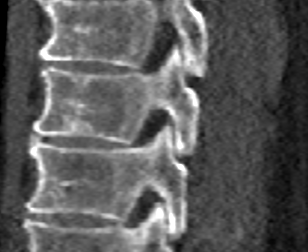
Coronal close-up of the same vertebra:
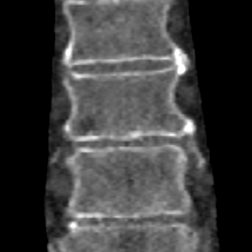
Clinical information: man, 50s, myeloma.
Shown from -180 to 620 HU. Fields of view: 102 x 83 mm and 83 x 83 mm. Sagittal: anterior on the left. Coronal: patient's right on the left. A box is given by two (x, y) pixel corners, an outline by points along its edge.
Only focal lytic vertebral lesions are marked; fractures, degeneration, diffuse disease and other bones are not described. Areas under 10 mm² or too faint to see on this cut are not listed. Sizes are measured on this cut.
Sagittal and coronal CT close-ups of one vertebra, standard (polyenergetic) image; unenhanced low-dose dual-energy scan.
Thoracic spine.
The pictures are centered on T9. Also in view: T8, T10 and T11.
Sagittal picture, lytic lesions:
- Lytic lesion, 13 mm, outline (98, 81) (108, 81) (112, 88) (121, 89) (123, 96) (117, 99) (117, 104) (121, 107) (118, 112) (111, 113) (113, 107) (106, 98) (85, 97) (93, 83).
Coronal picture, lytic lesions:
Lytic lesion, 13 mm, outline (88, 79) (94, 80) (96, 86) (105, 88) (102, 107) (93, 97) (79, 95) (71, 83).
Lytic lesion, 6 mm, at (78, 116)-(94, 131).
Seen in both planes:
Sagittal (85, 81)-(123, 114) matches coronal (71, 79)-(106, 107); AP 13 mm, transverse 12 mm, craniocaudal 11 mm.